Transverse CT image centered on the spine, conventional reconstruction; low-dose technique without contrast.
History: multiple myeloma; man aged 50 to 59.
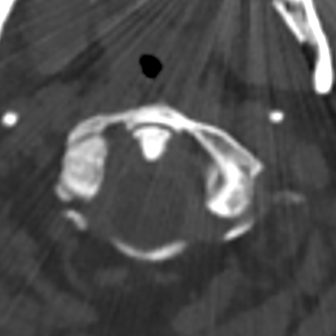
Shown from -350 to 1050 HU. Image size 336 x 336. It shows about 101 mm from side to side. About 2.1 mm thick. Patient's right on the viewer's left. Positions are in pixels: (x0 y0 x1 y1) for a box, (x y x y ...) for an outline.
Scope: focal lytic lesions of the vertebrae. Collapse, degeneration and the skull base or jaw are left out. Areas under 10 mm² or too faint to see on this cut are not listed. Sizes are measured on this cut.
Levels in the slice: C1 and C2.
Vertebra: (55 103 301 259).
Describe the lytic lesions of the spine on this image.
No lytic lesion was outlined on this cut.